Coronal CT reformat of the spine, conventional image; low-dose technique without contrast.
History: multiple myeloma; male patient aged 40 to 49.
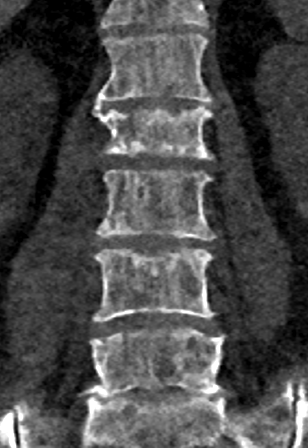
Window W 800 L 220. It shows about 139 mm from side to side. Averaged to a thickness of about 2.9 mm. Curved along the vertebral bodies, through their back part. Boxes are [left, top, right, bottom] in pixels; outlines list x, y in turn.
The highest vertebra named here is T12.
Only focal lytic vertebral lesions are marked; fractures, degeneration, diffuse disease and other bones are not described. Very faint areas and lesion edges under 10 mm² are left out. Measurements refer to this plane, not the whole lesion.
Vertebrae in view: T12 to L5.
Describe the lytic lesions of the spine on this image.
| Label | Size on this cut | Position |
|---|---|---|
| lytic lesion | 5 x 3 mm | [107, 85, 113, 96] |
| lytic lesion | 6 x 4 mm | in 2 parts (size of the first), [120, 77, 129, 88] and [138, 73, 145, 81] |
| lytic lesion | 10 x 8 mm, attenuation near 70 HU | [118, 117, 136, 139] |
| lytic lesion | 20 x 8 mm, attenuation near 60 HU | [114, 182, 132, 224] |
| lytic lesion | 12 x 6 mm, attenuation near 40 HU | [183, 178, 196, 201] |
| lytic lesion | 6 x 5 mm | [134, 293, 147, 304] |
| lytic lesion | 16 x 8 mm, attenuation near 70 HU | outline [185, 266, 190, 267, 193, 275, 197, 279, 199, 292, 195, 300, 192, 300, 181, 287, 181, 274, 184, 271, 183, 267] |
| lytic lesion | 4 x 3 mm | [122, 351, 130, 360] |
| lytic lesion | 16 x 10 mm, attenuation near 50 HU | outline [163, 347, 167, 348, 171, 355, 171, 362, 176, 369, 171, 376, 164, 377, 164, 380, 161, 381, 155, 374, 153, 358, 155, 355, 159, 356, 161, 354, 159, 351] |
| lytic lesion | 6 x 5 mm | [187, 338, 197, 348] |